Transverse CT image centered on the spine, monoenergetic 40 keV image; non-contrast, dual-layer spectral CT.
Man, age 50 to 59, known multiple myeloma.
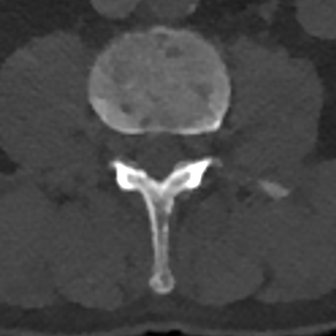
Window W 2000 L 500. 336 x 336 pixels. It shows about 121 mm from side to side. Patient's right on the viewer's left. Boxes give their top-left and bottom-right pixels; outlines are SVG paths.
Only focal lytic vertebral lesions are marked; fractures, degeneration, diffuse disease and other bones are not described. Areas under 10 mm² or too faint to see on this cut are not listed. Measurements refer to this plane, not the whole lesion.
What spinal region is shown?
The slice lies in the lumbar spine.
The vertebra's cross-section is at x1=87 y1=28 x2=286 y2=293.
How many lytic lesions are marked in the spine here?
Two focal osteolytic lesions.
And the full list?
Focal osteolytic lesion, 6 mm, at x1=166 y1=47 x2=181 y2=57.
Focal osteolytic lesion, 5 mm, at x1=195 y1=85 x2=205 y2=97.